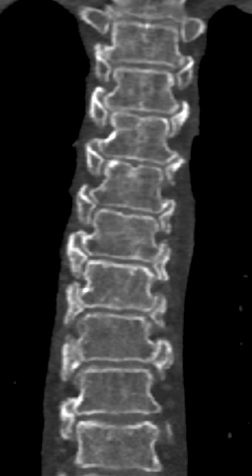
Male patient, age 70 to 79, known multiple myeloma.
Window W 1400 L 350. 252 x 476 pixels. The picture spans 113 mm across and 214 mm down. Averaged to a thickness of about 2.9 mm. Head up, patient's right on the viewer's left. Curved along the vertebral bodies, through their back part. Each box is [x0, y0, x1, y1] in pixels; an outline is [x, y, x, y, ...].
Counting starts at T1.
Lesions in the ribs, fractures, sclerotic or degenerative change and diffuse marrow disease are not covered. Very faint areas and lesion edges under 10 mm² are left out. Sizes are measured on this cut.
Coronal reconstruction of a spine CT, conventional image; low-dose, no contrast.
Vertebrae in view: T1 to T10.
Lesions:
- Osteolytic lesion, 5 mm, at [99, 195, 106, 204].
- Osteolytic lesion, 5 mm, at [88, 241, 97, 249].
- Osteolytic lesion, 4 mm, at [146, 248, 154, 255].
- Osteolytic lesion, 11 mm, at [89, 328, 112, 339].
- Osteolytic lesion, 5 mm, at [125, 437, 134, 444].